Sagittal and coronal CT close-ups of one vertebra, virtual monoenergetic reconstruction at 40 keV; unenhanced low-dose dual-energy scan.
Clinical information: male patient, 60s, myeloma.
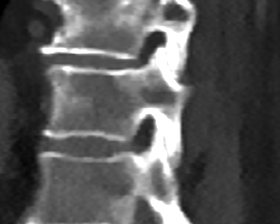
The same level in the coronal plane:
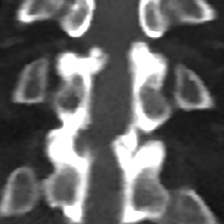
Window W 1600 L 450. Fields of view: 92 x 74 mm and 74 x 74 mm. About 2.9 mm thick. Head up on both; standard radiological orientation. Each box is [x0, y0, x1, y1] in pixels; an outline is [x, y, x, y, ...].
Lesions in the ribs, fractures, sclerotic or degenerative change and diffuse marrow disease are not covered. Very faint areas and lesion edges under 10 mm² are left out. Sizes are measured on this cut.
The pictures show the thoracic spine.
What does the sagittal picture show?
- Osteolytic lesion, 8 by 3 mm, at [146, 92, 168, 102].
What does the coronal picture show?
Osteolytic lesion, 5 by 3 mm, at [64, 97, 77, 107].
Osteolytic lesion, 5 by 4 mm, at [137, 193, 150, 205].
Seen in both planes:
The lesion at [146, 92, 168, 102] (sagittal) is the one at [64, 97, 77, 107] (coronal): 7 mm front to back, 4 mm side to side, 3 mm tall.